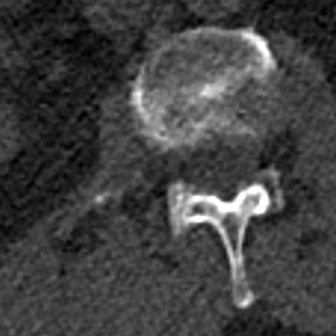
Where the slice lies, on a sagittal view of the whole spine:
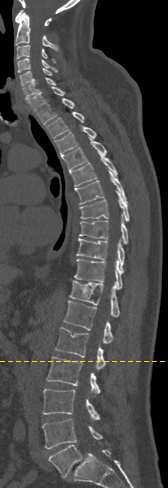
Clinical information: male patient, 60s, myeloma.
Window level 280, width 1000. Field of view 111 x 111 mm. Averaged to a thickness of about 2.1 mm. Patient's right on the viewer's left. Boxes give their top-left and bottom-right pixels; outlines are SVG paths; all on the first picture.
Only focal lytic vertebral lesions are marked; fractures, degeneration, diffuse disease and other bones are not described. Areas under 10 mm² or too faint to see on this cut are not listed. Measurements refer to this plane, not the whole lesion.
First image: spine CT, axial close-up, conventional image; non-contrast, dual-layer spectral CT.
Levels in the slice: L1 and L2.
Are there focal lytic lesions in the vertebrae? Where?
No focal lytic lesion is marked on this image.